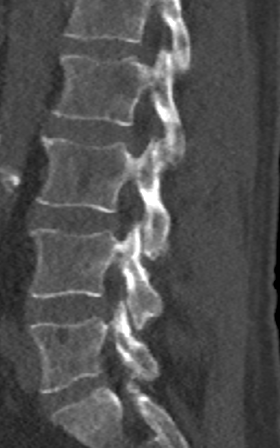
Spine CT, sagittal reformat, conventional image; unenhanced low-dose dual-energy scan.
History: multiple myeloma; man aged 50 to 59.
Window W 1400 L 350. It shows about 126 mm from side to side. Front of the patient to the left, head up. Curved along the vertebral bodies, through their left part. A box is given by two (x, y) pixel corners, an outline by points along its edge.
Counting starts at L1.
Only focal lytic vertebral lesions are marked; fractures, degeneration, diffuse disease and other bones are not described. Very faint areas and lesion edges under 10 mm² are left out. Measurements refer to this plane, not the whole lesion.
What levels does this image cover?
Levels shown: L1 to L5.
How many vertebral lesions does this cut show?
Two focal lytic lesions.
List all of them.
- Focal lytic lesion, 13 x 6 mm, at (77, 168)-(91, 195).
- Focal lytic lesion, 7 x 6 mm, at (55, 328)-(67, 343).